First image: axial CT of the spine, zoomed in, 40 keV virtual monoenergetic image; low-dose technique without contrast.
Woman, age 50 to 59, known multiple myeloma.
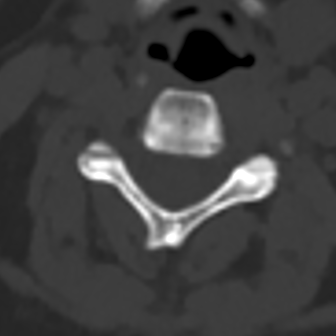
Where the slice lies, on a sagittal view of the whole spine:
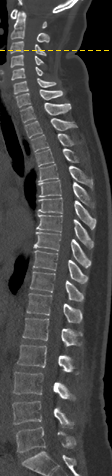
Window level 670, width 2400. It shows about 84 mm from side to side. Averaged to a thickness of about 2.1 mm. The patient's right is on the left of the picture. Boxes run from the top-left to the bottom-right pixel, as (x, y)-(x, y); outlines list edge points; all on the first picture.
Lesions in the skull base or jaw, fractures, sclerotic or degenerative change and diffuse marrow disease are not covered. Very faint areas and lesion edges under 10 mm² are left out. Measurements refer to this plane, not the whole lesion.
This is C3.
The vertebra's cross-section is at (78, 88)-(276, 248).
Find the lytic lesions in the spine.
No lytic lesion was outlined on this cut.